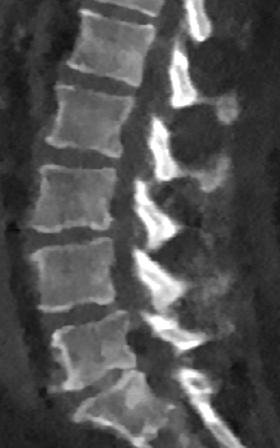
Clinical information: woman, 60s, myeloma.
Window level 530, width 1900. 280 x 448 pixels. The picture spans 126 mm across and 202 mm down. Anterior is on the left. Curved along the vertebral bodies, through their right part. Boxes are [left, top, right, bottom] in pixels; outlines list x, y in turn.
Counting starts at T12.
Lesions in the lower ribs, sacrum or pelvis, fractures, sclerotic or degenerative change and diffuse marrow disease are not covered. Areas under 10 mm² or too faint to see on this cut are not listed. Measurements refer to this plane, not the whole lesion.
Sagittal CT reformat of the spine, 40 keV virtual monoenergetic image; low-dose, no contrast.
Levels shown: T12 to L5.
Spine lesions on this image:
No lytic lesion was outlined on this cut.